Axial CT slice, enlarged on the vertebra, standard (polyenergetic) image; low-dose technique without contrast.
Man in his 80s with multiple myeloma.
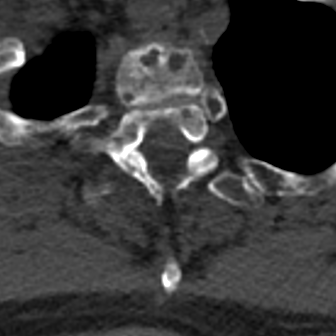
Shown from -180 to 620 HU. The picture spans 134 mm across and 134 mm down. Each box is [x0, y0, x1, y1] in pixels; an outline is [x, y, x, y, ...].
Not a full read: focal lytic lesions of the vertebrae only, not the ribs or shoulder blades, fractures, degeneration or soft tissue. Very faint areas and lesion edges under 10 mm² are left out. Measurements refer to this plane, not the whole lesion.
Region: thoracic spine.
Levels in the slice: T1, T2 and T3.
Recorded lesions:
Lytic lesion, 8 x 6 mm, at [140, 50, 157, 66]. Lytic lesion, 8 x 6 mm, at [167, 53, 185, 71].
Total: two lytic lesions.